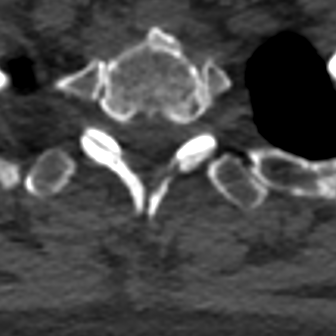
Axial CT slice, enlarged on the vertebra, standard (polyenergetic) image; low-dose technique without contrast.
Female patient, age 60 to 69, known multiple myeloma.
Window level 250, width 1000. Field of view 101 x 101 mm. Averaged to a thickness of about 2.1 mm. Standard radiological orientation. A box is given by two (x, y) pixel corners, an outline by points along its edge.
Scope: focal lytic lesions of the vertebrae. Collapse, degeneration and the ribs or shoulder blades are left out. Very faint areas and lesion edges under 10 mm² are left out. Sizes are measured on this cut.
Region: thoracic spine.
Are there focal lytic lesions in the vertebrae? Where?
12 mm osteolytic lesion, at (146, 55)-(182, 73).
Summary: one osteolytic lesion.